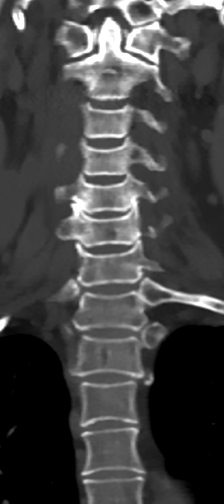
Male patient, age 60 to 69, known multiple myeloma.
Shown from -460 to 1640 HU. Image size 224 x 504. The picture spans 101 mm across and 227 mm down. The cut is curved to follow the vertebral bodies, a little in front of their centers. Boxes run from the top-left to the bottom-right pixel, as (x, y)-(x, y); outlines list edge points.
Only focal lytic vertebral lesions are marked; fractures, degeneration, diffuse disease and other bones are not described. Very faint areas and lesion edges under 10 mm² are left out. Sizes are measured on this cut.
Coronal reconstruction of a spine CT, monoenergetic 40 keV image; low-dose, no contrast.
The image shows C1 to T5.
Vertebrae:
C1: (56, 21)-(190, 62)
C2: (63, 17)-(170, 99)
C3: (81, 103)-(163, 138)
C4: (58, 139)-(164, 175)
C5: (56, 173)-(165, 213)
C6: (56, 205)-(168, 246)
C7: (75, 241)-(159, 286)
T1: (73, 291)-(147, 331)
T2: (73, 336)-(143, 377)
T3: (79, 381)-(138, 426)
T4: (81, 428)-(143, 474)
T5: (83, 477)-(143, 503)
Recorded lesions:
| Finding | Size | Location |
|---|---|---|
| focal lytic lesion | 6 x 3 mm | (112, 65)-(121, 75) |
| focal lytic lesion | 7 x 4 mm | (84, 270)-(95, 280) |
| focal lytic lesion | 6 x 4 mm | (125, 296)-(136, 307) |
| focal lytic lesion | 7 x 2 mm | (101, 349)-(106, 363) |